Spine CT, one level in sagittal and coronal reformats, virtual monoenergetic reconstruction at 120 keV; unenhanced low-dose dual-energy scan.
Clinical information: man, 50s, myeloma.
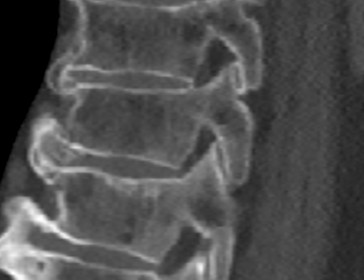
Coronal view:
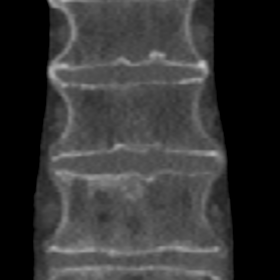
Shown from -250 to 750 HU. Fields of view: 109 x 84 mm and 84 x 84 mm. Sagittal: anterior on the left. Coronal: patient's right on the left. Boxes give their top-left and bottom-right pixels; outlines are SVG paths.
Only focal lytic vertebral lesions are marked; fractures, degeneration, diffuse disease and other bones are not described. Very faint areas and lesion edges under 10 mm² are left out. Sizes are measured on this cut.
Thoracic spine.
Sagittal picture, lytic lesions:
16 x 9 mm focal osteolytic lesion, outline M93 8L99 12L98 16L101 19H110L114 25L124 26L127 32L124 36L127 42L126 49L122 48V38L110 32H103L97 39H89L86 36L89 14Z. Focal osteolytic lesion, 6 x 6 mm, at x1=184 y1=23 x2=202 y2=44. 16 x 13 mm focal osteolytic lesion, at x1=119 y1=97 x2=164 y2=148. 10 x 6 mm focal osteolytic lesion, at x1=66 y1=177 x2=91 y2=203. Focal osteolytic lesion, 9 x 5 mm, at x1=116 y1=217 x2=134 y2=244.
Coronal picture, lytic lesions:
Focal osteolytic lesion, 19 x 11 mm, at x1=80 y1=90 x2=122 y2=147. Focal osteolytic lesion, 11 x 5 mm, at x1=69 y1=180 x2=87 y2=215.
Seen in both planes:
Sagittal x1=119 y1=97 x2=164 y2=148 matches coronal x1=80 y1=90 x2=122 y2=147; AP 14 mm, transverse 13 mm, craniocaudal 17 mm.